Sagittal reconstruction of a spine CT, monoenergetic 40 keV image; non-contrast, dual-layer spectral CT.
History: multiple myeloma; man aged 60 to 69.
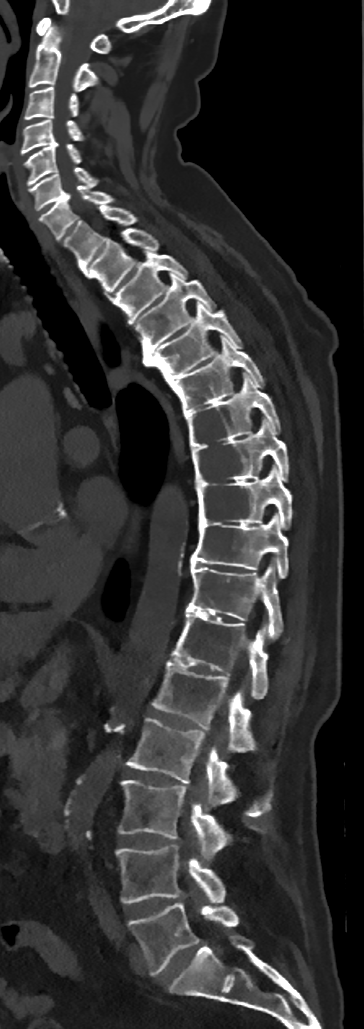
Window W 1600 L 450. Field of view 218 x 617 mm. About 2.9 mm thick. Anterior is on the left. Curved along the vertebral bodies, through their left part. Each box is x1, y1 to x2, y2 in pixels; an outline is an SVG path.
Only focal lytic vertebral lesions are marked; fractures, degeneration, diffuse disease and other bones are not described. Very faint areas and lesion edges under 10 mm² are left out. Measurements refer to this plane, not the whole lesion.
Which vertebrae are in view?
Levels shown: C1 to L5.
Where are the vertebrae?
C1: x1=36 y1=18 x2=110 y2=53; C2: x1=28 y1=28 x2=97 y2=91; C3: x1=25 y1=86 x2=78 y2=119; C4: x1=22 y1=120 x2=82 y2=152; C5: x1=25 y1=143 x2=81 y2=184; C6: x1=30 y1=168 x2=98 y2=210; C7: x1=40 y1=186 x2=112 y2=239; T1: x1=64 y1=206 x2=136 y2=269; T2: x1=83 y1=229 x2=158 y2=292; T3: x1=111 y1=252 x2=187 y2=322; T4: x1=134 y1=275 x2=215 y2=360; T5: x1=146 y1=302 x2=240 y2=382; T6: x1=170 y1=337 x2=263 y2=410; T7: x1=184 y1=376 x2=279 y2=446; T8: x1=191 y1=408 x2=288 y2=483; T9: x1=196 y1=467 x2=292 y2=528; T10: x1=191 y1=514 x2=288 y2=577; T11: x1=186 y1=567 x2=283 y2=638; T12: x1=172 y1=613 x2=266 y2=699; L1: x1=152 y1=661 x2=253 y2=751; L2: x1=126 y1=718 x2=271 y2=816; L3: x1=118 y1=780 x2=228 y2=857; L4: x1=116 y1=845 x2=225 y2=903; L5: x1=127 y1=903 x2=238 y2=975
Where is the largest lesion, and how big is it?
44 x 26 mm focal osteolytic lesion, outline M220 408L229 412L232 422L229 425L225 418L221 420L226 435L216 440L223 445H231L238 451L242 469L238 474L226 478H204L199 452L208 445L198 442L194 435L193 422L199 412Z.
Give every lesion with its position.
17 x 9 mm focal osteolytic lesion, at x1=153 y1=314 x2=169 y2=340.
44 x 26 mm focal osteolytic lesion, outline M220 408L229 412L232 422L229 425L225 418L221 420L226 435L216 440L223 445H231L238 451L242 469L238 474L226 478H204L199 452L208 445L198 442L194 435L193 422L199 412Z.
30 x 21 mm focal osteolytic lesion, outline M215 485L238 486L244 489L248 500V515L222 520L207 518L204 493L208 486Z.
24 x 19 mm focal osteolytic lesion, outline M210 526L234 529L231 551L235 553L232 557L227 555L221 557L219 554H209L206 551L204 548V534L206 528Z.
6 x 4 mm focal osteolytic lesion, at x1=269 y1=535 x2=276 y2=542.
33 x 22 mm focal osteolytic lesion, outline M208 572L226 576L227 583L230 581L229 576L252 583L248 588V593L239 595L234 599L235 611H223L214 605L211 607L201 601L199 587L204 575Z.
33 x 24 mm focal osteolytic lesion, outline M196 618L206 624H214L230 630L231 642L226 647L229 660H224L225 664L219 665L208 662L206 659H199L197 654L191 656L188 649L183 647Z.
31 x 24 mm focal osteolytic lesion, outline M175 673L186 675L188 678L217 681L220 688L217 698H212L202 712L196 710L183 713L181 705L173 703L171 677Z.
6 x 4 mm focal osteolytic lesion, at x1=142 y1=815 x2=148 y2=823.